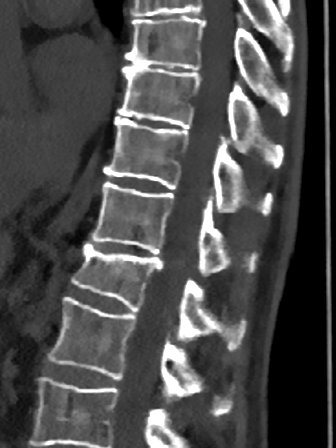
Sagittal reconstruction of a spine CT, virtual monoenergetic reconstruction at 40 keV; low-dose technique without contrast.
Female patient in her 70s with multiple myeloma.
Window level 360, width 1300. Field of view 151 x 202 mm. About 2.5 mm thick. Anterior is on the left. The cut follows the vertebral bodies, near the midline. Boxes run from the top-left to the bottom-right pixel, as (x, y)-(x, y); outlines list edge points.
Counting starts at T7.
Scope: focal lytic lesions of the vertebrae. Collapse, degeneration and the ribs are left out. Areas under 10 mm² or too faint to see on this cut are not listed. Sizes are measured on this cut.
Levels shown: T7 to L2.
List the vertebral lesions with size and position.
[{"label": "focal osteolytic lesion", "size": "11 x 5 mm", "location": "(148, 32)-(158, 55)"},
{"label": "focal osteolytic lesion", "size": "9 x 3 mm", "location": "in 2 parts (size of the first), (44, 384)-(50, 403) and (66, 396)-(72, 416)"}]